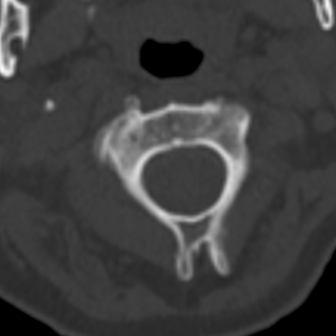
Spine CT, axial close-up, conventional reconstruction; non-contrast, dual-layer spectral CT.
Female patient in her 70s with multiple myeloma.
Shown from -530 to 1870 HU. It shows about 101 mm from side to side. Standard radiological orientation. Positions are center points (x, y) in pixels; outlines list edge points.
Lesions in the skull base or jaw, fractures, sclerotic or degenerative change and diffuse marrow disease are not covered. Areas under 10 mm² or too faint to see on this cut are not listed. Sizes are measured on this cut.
Level: C2.
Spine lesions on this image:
No lytic lesion was outlined on this cut.